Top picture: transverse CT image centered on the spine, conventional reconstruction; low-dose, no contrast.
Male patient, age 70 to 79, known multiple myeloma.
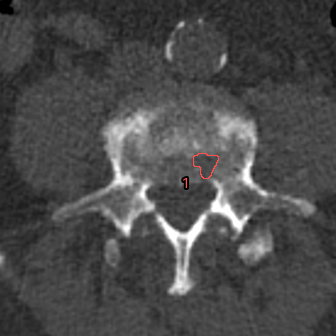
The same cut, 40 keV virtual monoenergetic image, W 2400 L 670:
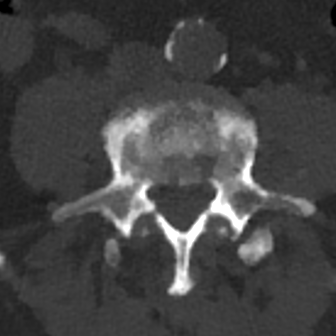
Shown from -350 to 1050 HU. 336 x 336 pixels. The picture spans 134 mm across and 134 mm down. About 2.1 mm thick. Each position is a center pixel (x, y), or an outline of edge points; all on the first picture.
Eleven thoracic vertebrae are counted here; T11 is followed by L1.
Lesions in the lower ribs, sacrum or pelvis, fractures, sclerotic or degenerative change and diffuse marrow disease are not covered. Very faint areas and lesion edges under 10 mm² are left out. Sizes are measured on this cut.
Lumbar spine.
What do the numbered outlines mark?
1. 10 x 9 mm lytic lesion, at center (205, 165).